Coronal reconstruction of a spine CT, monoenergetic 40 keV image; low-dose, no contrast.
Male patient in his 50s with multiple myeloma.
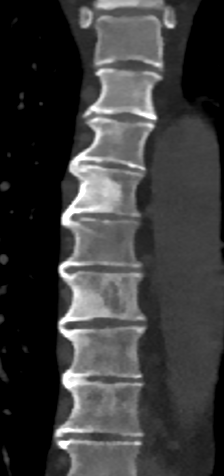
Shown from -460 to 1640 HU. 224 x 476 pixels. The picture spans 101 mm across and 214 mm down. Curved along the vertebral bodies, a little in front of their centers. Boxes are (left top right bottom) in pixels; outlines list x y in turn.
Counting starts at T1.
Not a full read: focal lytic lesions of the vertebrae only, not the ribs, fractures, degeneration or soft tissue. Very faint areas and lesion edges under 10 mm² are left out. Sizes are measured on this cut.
The image shows T1 to T10.
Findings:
8 x 5 mm osteolytic lesion, seen as 2 separate areas, of which the first was measured, (116 392 127 406) and (89 390 104 398).
Total: one osteolytic lesion.